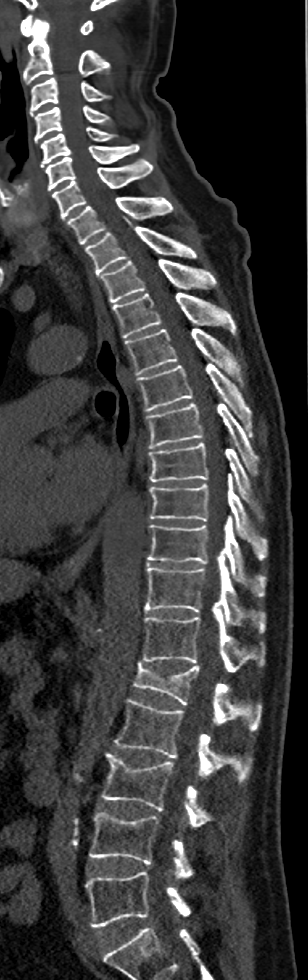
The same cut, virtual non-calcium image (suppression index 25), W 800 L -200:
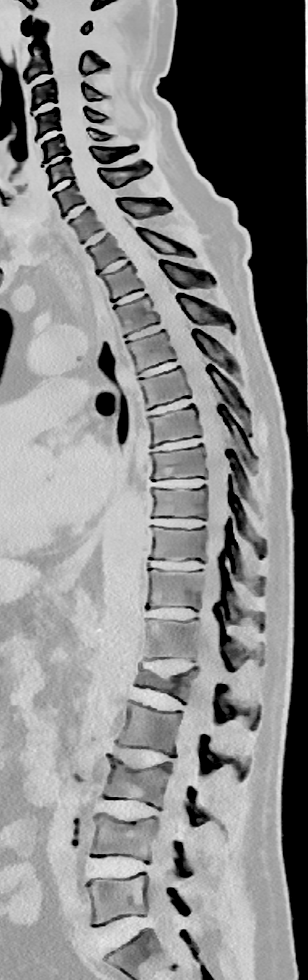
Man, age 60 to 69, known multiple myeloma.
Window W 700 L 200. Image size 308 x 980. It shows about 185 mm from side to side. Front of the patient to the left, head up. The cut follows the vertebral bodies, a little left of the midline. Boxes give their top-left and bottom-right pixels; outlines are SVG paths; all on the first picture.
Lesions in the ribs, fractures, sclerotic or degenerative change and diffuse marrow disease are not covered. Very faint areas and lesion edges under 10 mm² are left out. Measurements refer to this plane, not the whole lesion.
Top picture: sagittal reconstruction of a spine CT, conventional image; unenhanced low-dose dual-energy scan.
The image shows C1 to L5.
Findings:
Osteolytic lesion, 5 x 4 mm, at x1=144 y1=301 x2=150 y2=308. 8 x 5 mm osteolytic lesion, at x1=138 y1=357 x2=145 y2=369. 6 x 4 mm osteolytic lesion, at x1=165 y1=468 x2=171 y2=475. 14 x 7 mm osteolytic lesion, at x1=156 y1=530 x2=167 y2=553; mean about 20 HU. Osteolytic lesion, 5 x 4 mm, at x1=155 y1=590 x2=162 y2=598. Osteolytic lesion, 6 x 4 mm, at x1=180 y1=687 x2=186 y2=694. 16 x 8 mm osteolytic lesion, at x1=118 y1=781 x2=143 y2=796; mean about 0 HU. Osteolytic lesion, 10 x 6 mm, at x1=133 y1=890 x2=142 y2=904; mean about -10 HU.
In all, eight osteolytic lesions on this image. Largest: 16 x 8 mm.